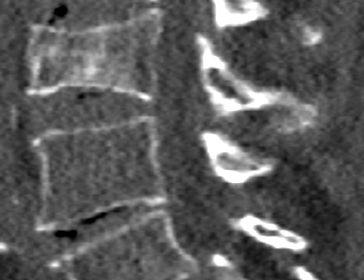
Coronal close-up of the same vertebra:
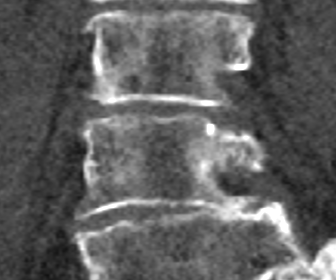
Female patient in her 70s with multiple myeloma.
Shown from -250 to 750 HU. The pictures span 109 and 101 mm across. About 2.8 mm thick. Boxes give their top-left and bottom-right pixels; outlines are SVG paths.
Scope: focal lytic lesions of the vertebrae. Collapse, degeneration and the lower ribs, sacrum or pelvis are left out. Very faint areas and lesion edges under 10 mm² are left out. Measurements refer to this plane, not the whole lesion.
Two enlarged CT reformats of a vertebra, sagittal then coronal, standard (polyenergetic) image; low-dose technique without contrast.
The pictures show the lumbar spine.
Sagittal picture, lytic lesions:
- 22 mm osteolytic lesion, outline M142 123L147 136L150 172L156 176L153 180V192L144 195L137 192L127 193L119 184L123 180L121 168L125 171L123 175L131 178L142 167L136 162V153L130 139L138 133L139 125Z; mean about 40 HU.
- Partly shown osteolytic lesion, at x1=74 y1=261 x2=88 y2=279.
- 8 mm osteolytic lesion, at x1=155 y1=242 x2=177 y2=265.
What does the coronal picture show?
- 23 mm osteolytic lesion, outline M159 125L163 127V133L172 135L179 145L178 150H173L171 158L166 163L171 177L177 172L190 184L191 192L184 197H162L155 194L158 172L150 171L146 163L149 143L154 139Z; mean about 40 HU.
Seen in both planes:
Sagittal x1=119 y1=123 x2=156 y2=195 matches coronal x1=146 y1=125 x2=191 y2=198; AP 11 mm, transverse 14 mm, craniocaudal 22 mm.